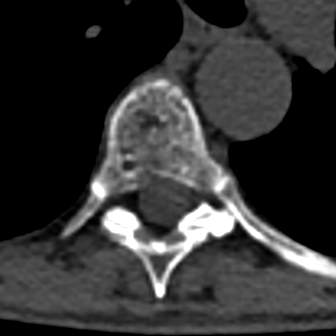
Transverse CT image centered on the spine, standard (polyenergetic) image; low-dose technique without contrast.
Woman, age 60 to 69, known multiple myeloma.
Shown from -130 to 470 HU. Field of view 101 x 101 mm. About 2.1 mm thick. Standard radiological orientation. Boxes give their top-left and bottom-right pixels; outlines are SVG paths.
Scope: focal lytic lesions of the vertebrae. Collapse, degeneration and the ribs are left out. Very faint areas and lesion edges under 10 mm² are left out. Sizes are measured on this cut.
Region: thoracic spine.
Levels in the slice: T6 and T7.
Vertebra: x1=101 y1=79 x2=230 y2=295.
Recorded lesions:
10 x 7 mm focal lytic lesion, outline M137 109H144L151 115H156L165 124L164 127H152L148 133H141L142 120L134 113Z. 8 x 6 mm focal lytic lesion, at x1=143 y1=146 x2=161 y2=171.
Total: two focal lytic lesions. Largest: 10 x 7 mm.